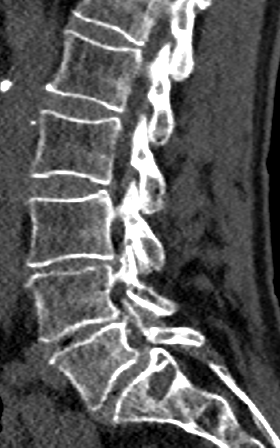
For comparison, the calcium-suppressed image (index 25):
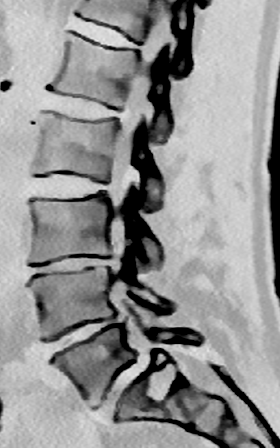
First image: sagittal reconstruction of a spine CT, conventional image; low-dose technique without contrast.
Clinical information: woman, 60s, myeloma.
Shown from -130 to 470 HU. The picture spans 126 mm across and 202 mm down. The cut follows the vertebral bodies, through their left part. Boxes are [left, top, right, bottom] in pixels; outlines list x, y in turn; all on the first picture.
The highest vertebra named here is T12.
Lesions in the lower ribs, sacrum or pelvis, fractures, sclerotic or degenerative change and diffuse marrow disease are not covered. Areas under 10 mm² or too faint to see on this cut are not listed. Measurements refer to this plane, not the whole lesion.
Vertebrae in view: T12 to L5.
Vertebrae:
T12: [75, 0, 197, 79]; L1: [47, 31, 173, 143]; L2: [31, 110, 165, 213]; L3: [27, 182, 163, 269]; L4: [27, 246, 175, 340]; L5: [51, 323, 199, 409]
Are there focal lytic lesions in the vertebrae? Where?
| Finding | Size | Location |
|---|---|---|
| focal lytic lesion | 8 mm | [51, 134, 60, 151] |
| focal lytic lesion | 5 mm | [98, 345, 106, 355] |